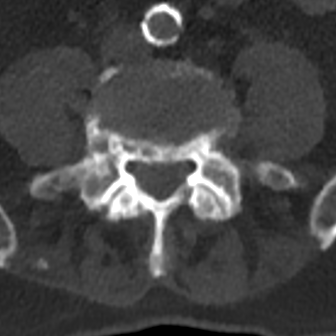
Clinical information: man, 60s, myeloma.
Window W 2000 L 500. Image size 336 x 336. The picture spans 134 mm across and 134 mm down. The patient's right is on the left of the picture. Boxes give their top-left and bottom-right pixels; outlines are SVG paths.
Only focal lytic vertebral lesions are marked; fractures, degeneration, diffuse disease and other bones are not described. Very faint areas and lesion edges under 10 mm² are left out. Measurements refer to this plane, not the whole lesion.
Axial CT slice, enlarged on the vertebra, 40 keV virtual monoenergetic image; unenhanced low-dose dual-energy scan.
The slice lies in the lumbar spine.
Levels in the slice: L4 and L5.
The vertebra's cross-section is at x1=30 y1=122 x2=298 y2=255.
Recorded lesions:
No focal lytic lesion is marked on this image.